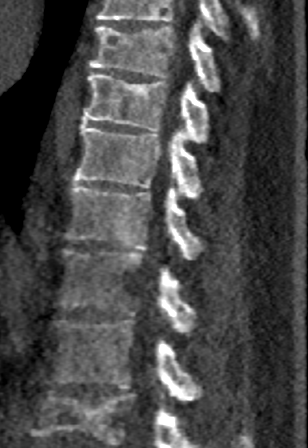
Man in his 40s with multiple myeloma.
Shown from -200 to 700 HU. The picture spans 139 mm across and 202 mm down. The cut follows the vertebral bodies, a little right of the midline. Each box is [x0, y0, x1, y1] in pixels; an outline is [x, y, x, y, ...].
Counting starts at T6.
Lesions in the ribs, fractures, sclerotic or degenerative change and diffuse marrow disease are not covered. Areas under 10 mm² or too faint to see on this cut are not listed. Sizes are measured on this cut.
Spine CT, sagittal reformat, conventional image; low-dose, no contrast.
Levels shown: T6 to L2.
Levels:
T6: [240, 7, 258, 35]; T7: [97, 0, 228, 39]; T8: [90, 25, 219, 91]; T9: [83, 75, 208, 142]; T10: [73, 126, 200, 198]; T11: [66, 187, 202, 259]; T12: [61, 250, 195, 331]; L1: [54, 321, 199, 400]; L2: [31, 394, 252, 447]
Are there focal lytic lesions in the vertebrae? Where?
Osteolytic lesion, 5 x 4 mm, at [103, 50, 113, 58]. Osteolytic lesion, 5 x 4 mm, at [108, 36, 117, 44]. 8 x 5 mm osteolytic lesion, at [99, 82, 110, 99]. 9 x 4 mm osteolytic lesion, at [120, 98, 130, 118]. 11 x 6 mm osteolytic lesion, at [75, 221, 98, 235]; attenuation near 100 HU. Osteolytic lesion, 5 x 3 mm, at [57, 353, 63, 363]. 10 x 6 mm osteolytic lesion, at [57, 411, 78, 423]; attenuation near 30 HU.
Total: seven osteolytic lesions.